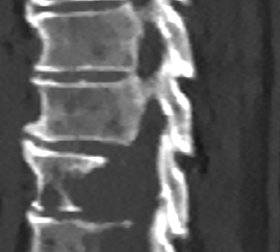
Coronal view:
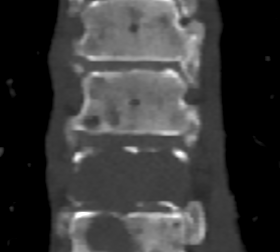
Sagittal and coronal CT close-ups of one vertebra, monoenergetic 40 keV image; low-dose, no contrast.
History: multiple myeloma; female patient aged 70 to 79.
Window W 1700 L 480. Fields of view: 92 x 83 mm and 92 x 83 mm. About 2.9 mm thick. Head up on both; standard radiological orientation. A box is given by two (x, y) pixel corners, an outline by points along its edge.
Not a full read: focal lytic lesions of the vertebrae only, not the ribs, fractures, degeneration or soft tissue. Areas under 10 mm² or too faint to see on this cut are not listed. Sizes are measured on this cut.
The pictures show the thoracic spine.
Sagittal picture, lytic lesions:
Lytic lesion, 5 x 3 mm, at (65, 98)-(75, 112). Lytic lesion, 8 x 5 mm, at (106, 115)-(122, 138). 32 x 15 mm lytic lesion, seen as 2 separate areas, of which the first was measured, outline (113, 155) (153, 156) (158, 184) (134, 191) (106, 191) (99, 196) (99, 204) (95, 207) (75, 204) (61, 186) (64, 175) (67, 172) (90, 173) (103, 167) and outline (50, 183) (60, 196) (57, 210) (54, 212) (45, 211) (41, 204) (44, 187). Partly visible lytic lesion, at (44, 239)-(54, 251). Lytic lesion, partly visible, outline (113, 226) (121, 226) (125, 229) (126, 238) (122, 251) (97, 251) (99, 246) (95, 241) (90, 251) (85, 251) (83, 237) (96, 235).
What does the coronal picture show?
Lytic lesion, 5 x 3 mm, at (87, 116)-(98, 127). 8 x 4 mm lytic lesion, at (105, 105)-(118, 127). 36 x 18 mm lytic lesion, outline (94, 145) (120, 145) (132, 154) (141, 147) (150, 151) (168, 147) (180, 162) (177, 186) (185, 194) (183, 203) (162, 199) (158, 186) (146, 180) (107, 180) (94, 189) (78, 174). Partly visible lytic lesion, outline (100, 215) (118, 218) (123, 223) (128, 233) (130, 251) (95, 251) (90, 248) (84, 233) (93, 218).
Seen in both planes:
Sagittal (106, 115)-(122, 138) matches coronal (105, 105)-(118, 127); AP 5 mm, transverse 4 mm, craniocaudal 8 mm.